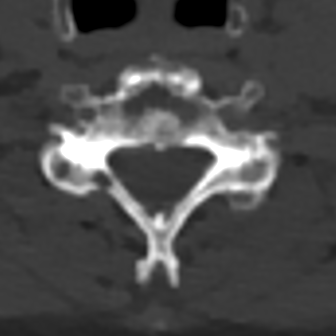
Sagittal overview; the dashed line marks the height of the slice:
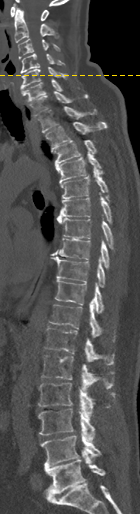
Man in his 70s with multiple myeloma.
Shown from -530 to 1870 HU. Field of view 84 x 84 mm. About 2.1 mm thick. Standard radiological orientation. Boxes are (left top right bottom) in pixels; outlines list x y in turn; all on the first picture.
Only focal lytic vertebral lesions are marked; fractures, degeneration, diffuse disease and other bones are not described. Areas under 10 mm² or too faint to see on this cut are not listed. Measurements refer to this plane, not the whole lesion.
First image: transverse CT image centered on the spine, monoenergetic 40 keV image; low-dose, no contrast.
The slice passes through C5.
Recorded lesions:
Lytic lesion, 19 mm, outline (153 85 161 85 171 95 197 105 201 113 188 122 160 107 146 107 139 115 125 114 125 101).